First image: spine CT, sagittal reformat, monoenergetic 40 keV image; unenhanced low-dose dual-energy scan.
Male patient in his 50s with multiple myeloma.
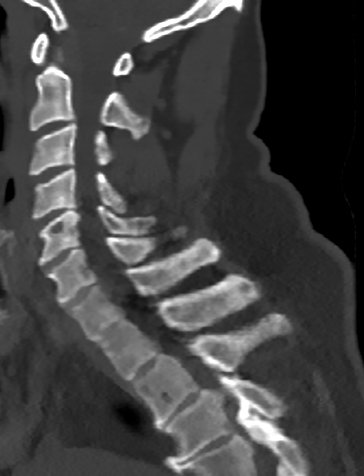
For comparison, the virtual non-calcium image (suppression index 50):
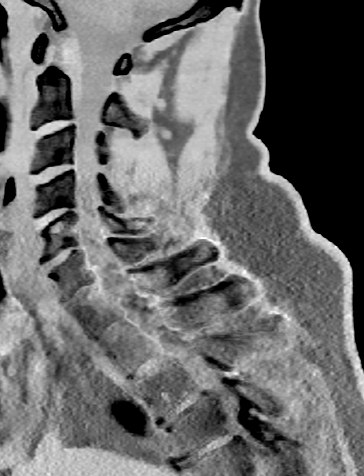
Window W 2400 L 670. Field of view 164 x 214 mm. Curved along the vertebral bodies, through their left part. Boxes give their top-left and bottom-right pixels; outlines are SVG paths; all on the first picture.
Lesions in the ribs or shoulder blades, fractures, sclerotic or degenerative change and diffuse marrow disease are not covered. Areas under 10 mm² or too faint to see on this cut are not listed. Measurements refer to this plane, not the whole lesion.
The image shows C1 to T4.
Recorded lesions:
7 x 4 mm osteolytic lesion, at x1=51 y1=222 x2=63 y2=232.
5 x 3 mm osteolytic lesion, at x1=161 y1=393 x2=169 y2=402.